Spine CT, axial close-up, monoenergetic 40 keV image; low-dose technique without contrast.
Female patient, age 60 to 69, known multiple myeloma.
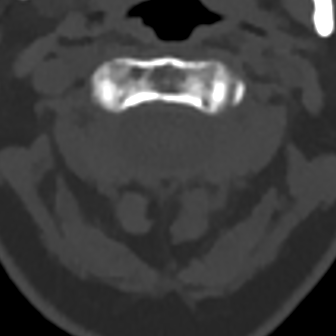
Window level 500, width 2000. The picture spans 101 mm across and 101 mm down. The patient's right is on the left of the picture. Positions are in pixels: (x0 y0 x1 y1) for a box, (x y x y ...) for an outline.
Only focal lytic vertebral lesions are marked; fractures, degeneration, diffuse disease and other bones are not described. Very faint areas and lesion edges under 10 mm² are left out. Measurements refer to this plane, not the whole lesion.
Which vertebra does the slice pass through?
The slice passes through C2.
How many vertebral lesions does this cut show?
One osteolytic lesion.
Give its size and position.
- 10 by 8 mm osteolytic lesion, at (151 65 184 92).